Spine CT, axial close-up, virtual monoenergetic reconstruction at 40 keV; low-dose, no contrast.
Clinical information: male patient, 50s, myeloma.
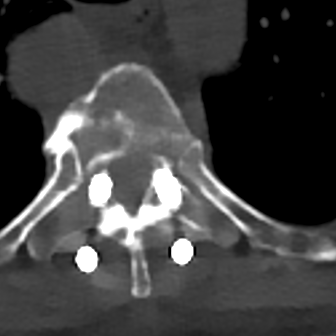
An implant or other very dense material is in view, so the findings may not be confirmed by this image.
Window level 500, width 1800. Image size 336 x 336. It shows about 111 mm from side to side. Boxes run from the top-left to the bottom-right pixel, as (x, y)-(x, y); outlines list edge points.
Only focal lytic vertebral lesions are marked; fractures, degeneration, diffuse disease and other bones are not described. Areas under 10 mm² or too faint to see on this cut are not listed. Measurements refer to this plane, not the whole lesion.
Thoracic spine.
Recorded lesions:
No lytic lesion was outlined on this cut.